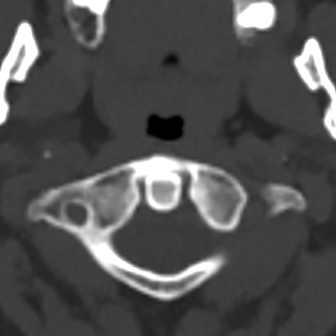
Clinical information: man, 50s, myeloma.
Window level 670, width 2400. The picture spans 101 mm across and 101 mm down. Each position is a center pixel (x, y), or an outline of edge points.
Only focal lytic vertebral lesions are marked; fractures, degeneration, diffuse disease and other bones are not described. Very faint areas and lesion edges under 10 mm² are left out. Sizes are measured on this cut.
Transverse CT image centered on the spine, monoenergetic 40 keV image; low-dose, no contrast.
Levels in the slice: C1 and C2.
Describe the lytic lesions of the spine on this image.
No focal lytic lesion is marked on this image.